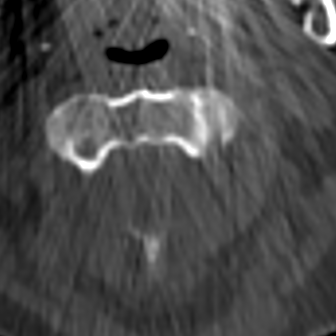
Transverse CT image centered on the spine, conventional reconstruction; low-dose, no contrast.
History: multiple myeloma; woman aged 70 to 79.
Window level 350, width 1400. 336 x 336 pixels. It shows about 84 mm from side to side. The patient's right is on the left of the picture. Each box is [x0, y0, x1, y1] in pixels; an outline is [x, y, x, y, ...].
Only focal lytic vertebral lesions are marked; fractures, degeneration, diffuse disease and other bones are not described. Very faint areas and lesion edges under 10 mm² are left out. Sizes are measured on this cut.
Levels in the slice: C1 and C2.
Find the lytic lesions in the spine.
No lytic lesion was outlined on this cut.